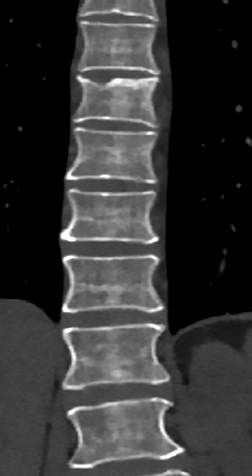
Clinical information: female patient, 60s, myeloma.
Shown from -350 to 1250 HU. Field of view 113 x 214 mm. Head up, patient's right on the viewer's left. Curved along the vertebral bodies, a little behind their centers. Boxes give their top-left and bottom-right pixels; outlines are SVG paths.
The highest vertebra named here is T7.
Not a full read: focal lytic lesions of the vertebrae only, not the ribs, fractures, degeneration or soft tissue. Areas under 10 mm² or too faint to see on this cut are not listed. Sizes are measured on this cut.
Coronal reconstruction of a spine CT, virtual monoenergetic reconstruction at 40 keV; low-dose, no contrast.
Vertebrae in view: T7 to L2.
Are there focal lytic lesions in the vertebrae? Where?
5 x 4 mm lytic lesion, at x1=96 y1=292 x2=107 y2=301.
In all, one lytic lesion on this image.